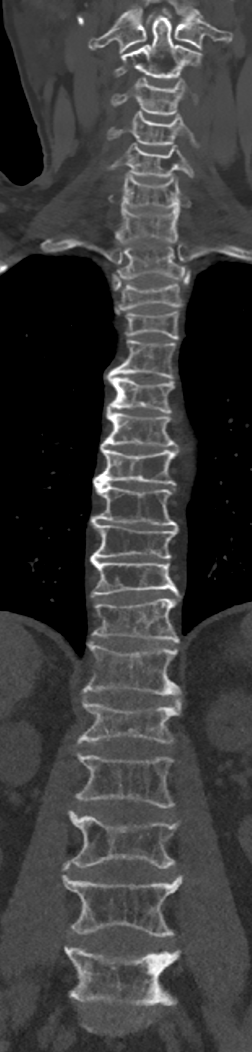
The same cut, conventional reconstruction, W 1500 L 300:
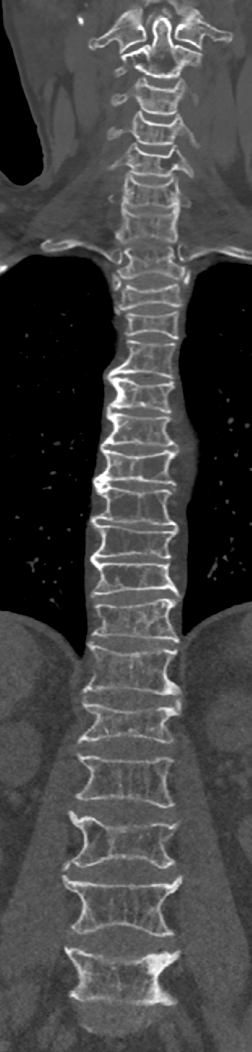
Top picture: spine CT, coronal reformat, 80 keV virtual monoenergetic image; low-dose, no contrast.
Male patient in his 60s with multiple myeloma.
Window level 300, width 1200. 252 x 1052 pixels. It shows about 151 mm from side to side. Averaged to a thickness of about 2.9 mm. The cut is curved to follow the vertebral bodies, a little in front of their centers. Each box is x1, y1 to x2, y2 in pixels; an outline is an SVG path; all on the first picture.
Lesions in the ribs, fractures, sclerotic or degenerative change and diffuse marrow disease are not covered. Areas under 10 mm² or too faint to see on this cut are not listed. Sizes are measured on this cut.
The image shows C1 to L5.
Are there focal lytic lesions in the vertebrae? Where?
- 10 x 6 mm osteolytic lesion, at x1=135 y1=55 x2=148 y2=66.
- 15 x 11 mm osteolytic lesion, at x1=151 y1=51 x2=174 y2=72.
- 7 x 5 mm osteolytic lesion, at x1=141 y1=89 x2=150 y2=97.
- 6 x 3 mm osteolytic lesion, at x1=164 y1=129 x2=168 y2=138.
- 5 x 3 mm osteolytic lesion, at x1=139 y1=155 x2=143 y2=162.
- 13 x 8 mm osteolytic lesion, at x1=161 y1=151 x2=178 y2=169.
- 9 x 4 mm osteolytic lesion, at x1=133 y1=187 x2=140 y2=202.
- 7 x 3 mm osteolytic lesion, at x1=159 y1=192 x2=164 y2=202.
- 6 x 4 mm osteolytic lesion, at x1=167 y1=184 x2=174 y2=192.
- 9 x 3 mm osteolytic lesion, in 2 parts (size of the first), x1=130 y1=219 x2=135 y2=233 and x1=143 y1=218 x2=151 y2=231.
- 8 x 4 mm osteolytic lesion, at x1=132 y1=251 x2=145 y2=257.
- 6 x 3 mm osteolytic lesion, at x1=167 y1=291 x2=174 y2=298.
- 9 x 5 mm osteolytic lesion, in 2 parts (size of the first), x1=166 y1=317 x2=173 y2=331 and x1=133 y1=319 x2=142 y2=329.
- 10 x 7 mm osteolytic lesion, at x1=130 y1=356 x2=144 y2=367.
- 16 x 9 mm osteolytic lesion, at x1=153 y1=349 x2=168 y2=372.
- 8 x 7 mm osteolytic lesion, at x1=136 y1=389 x2=149 y2=401.
- 13 x 10 mm osteolytic lesion, at x1=128 y1=421 x2=145 y2=440.
- 18 x 12 mm osteolytic lesion, in 2 parts (size of the first), x1=141 y1=456 x2=164 y2=478 and x1=120 y1=459 x2=129 y2=475.
- 34 x 16 mm osteolytic lesion, outline M125 494L135 495L138 502H145L146 496L149 494L158 495L163 519L159 520L150 516L148 513L147 517H144L139 512L128 516L112 515L110 503Z.
- 27 x 14 mm osteolytic lesion, in 2 parts (size of the first), outline M110 529L126 531L130 534L135 533L146 535V546L141 551L127 550L125 548L120 552H106L107 534Z and x1=149 y1=534 x2=163 y2=548.
- 25 x 12 mm osteolytic lesion, in 2 parts (size of the first), x1=104 y1=566 x2=144 y2=586 and x1=146 y1=571 x2=161 y2=584.
- 12 x 8 mm osteolytic lesion, in 3 parts (size of the first), x1=100 y1=607 x2=117 y2=623, x1=149 y1=619 x2=166 y2=634 and x1=130 y1=616 x2=134 y2=623.
- 17 x 9 mm osteolytic lesion, at x1=95 y1=655 x2=111 y2=683.
- 11 x 9 mm osteolytic lesion, at x1=149 y1=653 x2=166 y2=667.
- 7 x 4 mm osteolytic lesion, at x1=120 y1=724 x2=130 y2=730.
- 16 x 9 mm osteolytic lesion, at x1=141 y1=712 x2=160 y2=733.
- 7 x 6 mm osteolytic lesion, at x1=100 y1=765 x2=109 y2=776.
- 16 x 7 mm osteolytic lesion, in 2 parts (size of the first), x1=148 y1=765 x2=160 y2=791 and x1=123 y1=766 x2=127 y2=776.
- 21 x 12 mm osteolytic lesion, in 3 parts (size of the first), x1=87 y1=823 x2=107 y2=856, x1=143 y1=827 x2=161 y2=861 and x1=115 y1=834 x2=132 y2=852.
- 26 x 17 mm osteolytic lesion, in 2 parts (size of the first), outline M138 890L140 891V894L145 897L148 893V890H151L155 894L156 901L153 904H150L148 902L145 903V906L142 909V917L140 919H137L135 915L134 918L130 921L125 916L120 918L118 915V907L114 901L117 900L122 902L124 907L122 912L123 914H127L129 912L126 905L131 902L133 905V911L136 914L139 909Z and outline M91 887L99 888L106 895L109 893L110 890L114 891L113 893L108 895L107 901L101 906V909L107 913V919L105 921L96 919L95 913L91 907L92 898H86V891Z.
- 19 x 10 mm osteolytic lesion, in 3 parts (size of the first), x1=118 y1=966 x2=149 y2=983, x1=94 y1=962 x2=101 y2=971 and x1=121 y1=991 x2=127 y2=997.